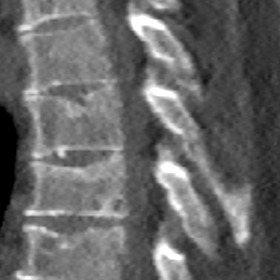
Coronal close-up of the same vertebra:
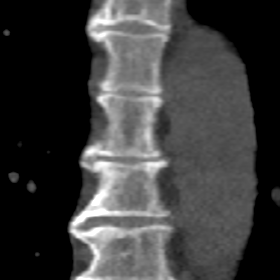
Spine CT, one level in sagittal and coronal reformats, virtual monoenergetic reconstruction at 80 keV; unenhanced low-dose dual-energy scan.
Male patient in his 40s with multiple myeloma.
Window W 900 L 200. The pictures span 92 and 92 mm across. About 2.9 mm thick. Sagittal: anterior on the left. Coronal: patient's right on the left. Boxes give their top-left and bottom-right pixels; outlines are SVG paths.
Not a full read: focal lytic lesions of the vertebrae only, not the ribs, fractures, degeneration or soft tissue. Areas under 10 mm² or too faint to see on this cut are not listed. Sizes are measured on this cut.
The pictures show the thoracic spine.
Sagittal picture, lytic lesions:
Partly shown focal osteolytic lesion, at x1=40 y1=0 x2=52 y2=13.
12 mm focal osteolytic lesion, at x1=40 y1=101 x2=55 y2=138.
6 mm focal osteolytic lesion, at x1=34 y1=254 x2=49 y2=269.
5 mm focal osteolytic lesion, at x1=41 y1=238 x2=54 y2=248.
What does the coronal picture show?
- Partly shown focal osteolytic lesion, at x1=126 y1=0 x2=138 y2=14.
- 12 mm focal osteolytic lesion, at x1=121 y1=102 x2=138 y2=139.
- 7 mm focal osteolytic lesion, at x1=111 y1=238 x2=131 y2=250.
- 6 mm focal osteolytic lesion, at x1=141 y1=233 x2=151 y2=249.
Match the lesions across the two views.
The lesion at x1=40 y1=101 x2=55 y2=138 (sagittal) is the one at x1=121 y1=102 x2=138 y2=139 (coronal): 5 mm front to back, 6 mm side to side, 12 mm tall.
The lesion at x1=41 y1=238 x2=54 y2=248 (sagittal) is the one at x1=111 y1=238 x2=131 y2=250 (coronal): 4 mm front to back, 7 mm side to side, 4 mm tall.